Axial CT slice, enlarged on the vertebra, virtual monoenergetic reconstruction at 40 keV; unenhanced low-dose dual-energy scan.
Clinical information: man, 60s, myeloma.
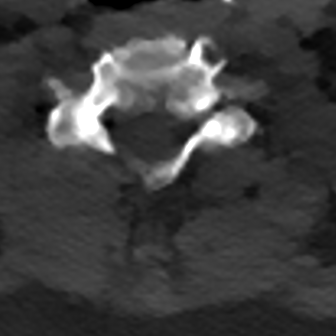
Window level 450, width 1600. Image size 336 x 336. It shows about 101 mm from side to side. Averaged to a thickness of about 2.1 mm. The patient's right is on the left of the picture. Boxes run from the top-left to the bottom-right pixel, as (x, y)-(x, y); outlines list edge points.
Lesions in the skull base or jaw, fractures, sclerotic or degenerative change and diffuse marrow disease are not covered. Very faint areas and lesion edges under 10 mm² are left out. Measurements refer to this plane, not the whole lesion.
Region: cervical spine.
Findings:
12 by 8 mm lytic lesion, outline (166, 84) (171, 90) (165, 100) (163, 111) (157, 111) (156, 101) (152, 96) (142, 95) (131, 88) (140, 86) (155, 91).
In all, one lytic lesion on this image.